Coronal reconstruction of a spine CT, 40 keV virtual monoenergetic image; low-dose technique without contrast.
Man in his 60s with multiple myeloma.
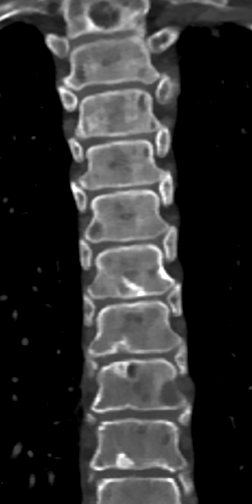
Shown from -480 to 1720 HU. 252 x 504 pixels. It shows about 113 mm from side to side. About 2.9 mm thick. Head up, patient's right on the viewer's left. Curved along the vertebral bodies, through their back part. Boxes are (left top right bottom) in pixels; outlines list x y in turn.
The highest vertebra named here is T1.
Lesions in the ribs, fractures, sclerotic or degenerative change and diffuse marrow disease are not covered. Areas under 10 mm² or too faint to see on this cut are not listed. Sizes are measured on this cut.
Vertebrae in view: T1 to T10.
Findings:
Osteolytic lesion, 11 x 9 mm, at (90 2 112 26). 7 x 4 mm osteolytic lesion, at (76 65 84 80). 7 x 4 mm osteolytic lesion, at (90 223 100 235). 6 x 3 mm osteolytic lesion, at (129 365 136 375). Osteolytic lesion, 10 x 8 mm, at (161 382 178 404). 4 x 3 mm osteolytic lesion, at (138 426 145 433).
Total: six osteolytic lesions.